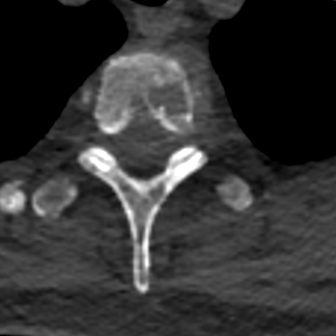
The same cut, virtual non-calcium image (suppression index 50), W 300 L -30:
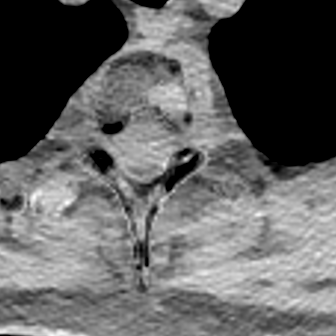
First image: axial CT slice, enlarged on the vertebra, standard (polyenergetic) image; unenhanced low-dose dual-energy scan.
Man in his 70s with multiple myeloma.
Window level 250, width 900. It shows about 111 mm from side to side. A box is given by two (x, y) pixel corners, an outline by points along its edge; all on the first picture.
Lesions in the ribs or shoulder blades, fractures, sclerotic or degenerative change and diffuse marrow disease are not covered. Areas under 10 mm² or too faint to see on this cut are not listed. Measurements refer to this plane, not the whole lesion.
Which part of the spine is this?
The slice lies in the thoracic spine.
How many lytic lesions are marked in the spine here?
One osteolytic lesion.
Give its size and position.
- 13 by 11 mm osteolytic lesion, at (148, 80)-(185, 115).